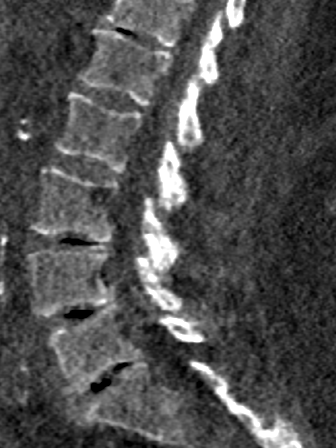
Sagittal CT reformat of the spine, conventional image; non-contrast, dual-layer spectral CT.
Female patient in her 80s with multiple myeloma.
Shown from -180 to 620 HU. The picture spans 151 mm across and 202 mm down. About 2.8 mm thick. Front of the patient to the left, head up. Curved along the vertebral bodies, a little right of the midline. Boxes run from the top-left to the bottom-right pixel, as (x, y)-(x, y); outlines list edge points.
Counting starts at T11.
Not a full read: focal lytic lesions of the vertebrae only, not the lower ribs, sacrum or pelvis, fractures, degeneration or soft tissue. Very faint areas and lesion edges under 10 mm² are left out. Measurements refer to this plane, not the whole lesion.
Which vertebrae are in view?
Levels shown: T11 to L5.
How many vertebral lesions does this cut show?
One lytic lesion.
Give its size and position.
- 10 by 8 mm lytic lesion, at (89, 187)-(109, 205).